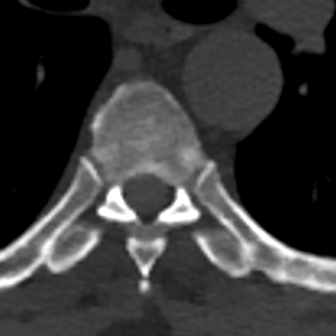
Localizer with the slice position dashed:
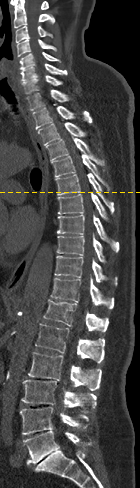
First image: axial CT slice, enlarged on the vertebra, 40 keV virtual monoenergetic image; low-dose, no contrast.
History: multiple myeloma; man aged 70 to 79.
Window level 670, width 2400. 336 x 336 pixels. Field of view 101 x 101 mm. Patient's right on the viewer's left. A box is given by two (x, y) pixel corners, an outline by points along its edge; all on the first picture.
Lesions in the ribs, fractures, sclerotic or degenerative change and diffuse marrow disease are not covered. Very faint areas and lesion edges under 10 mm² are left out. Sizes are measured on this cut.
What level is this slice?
The slice cuts parts of T6 and T7.
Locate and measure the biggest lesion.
No focal lytic lesion is marked on this image.